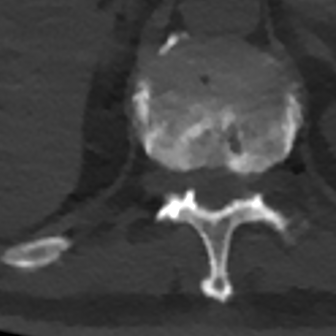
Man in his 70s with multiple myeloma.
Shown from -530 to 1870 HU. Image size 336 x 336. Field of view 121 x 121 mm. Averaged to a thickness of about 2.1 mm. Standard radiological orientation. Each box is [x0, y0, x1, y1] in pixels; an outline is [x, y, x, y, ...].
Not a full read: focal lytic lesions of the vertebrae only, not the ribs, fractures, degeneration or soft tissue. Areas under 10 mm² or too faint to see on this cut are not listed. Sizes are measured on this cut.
Transverse CT image centered on the spine, virtual monoenergetic reconstruction at 40 keV; low-dose, no contrast.
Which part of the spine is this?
The slice lies in the thoracic spine.
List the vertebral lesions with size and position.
No lytic lesion was outlined on this cut.